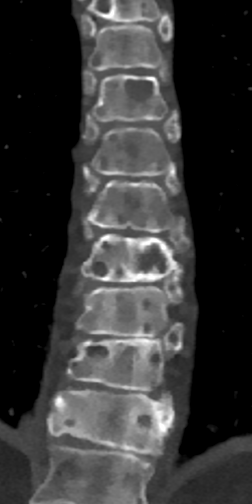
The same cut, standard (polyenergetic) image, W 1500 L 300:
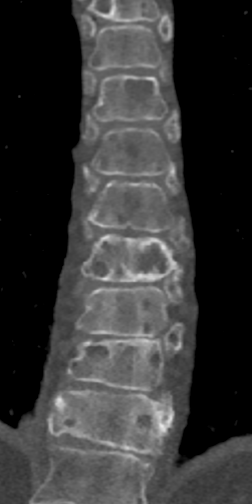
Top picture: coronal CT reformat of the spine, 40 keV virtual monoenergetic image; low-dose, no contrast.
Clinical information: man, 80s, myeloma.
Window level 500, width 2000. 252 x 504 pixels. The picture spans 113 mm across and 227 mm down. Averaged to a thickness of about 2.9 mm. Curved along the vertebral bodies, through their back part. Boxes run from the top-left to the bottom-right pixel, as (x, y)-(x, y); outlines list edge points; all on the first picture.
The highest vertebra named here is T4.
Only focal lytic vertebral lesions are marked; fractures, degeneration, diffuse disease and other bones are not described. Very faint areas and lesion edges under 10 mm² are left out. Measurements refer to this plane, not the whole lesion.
The image shows T4 to L1.
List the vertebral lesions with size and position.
Partly shown osteolytic lesion, at (96, 0)-(110, 12). 5 x 4 mm osteolytic lesion, at (92, 55)-(100, 65). 14 x 10 mm osteolytic lesion, outline (126, 81) (151, 82) (151, 96) (144, 102) (134, 101) (129, 98) (125, 91). Osteolytic lesion, 11 x 6 mm, at (125, 136)-(139, 158). 10 x 5 mm osteolytic lesion, at (121, 191)-(139, 207). Osteolytic lesion, 8 x 6 mm, at (92, 262)-(106, 275). Osteolytic lesion, 14 x 11 mm, outline (151, 247) (157, 248) (165, 259) (165, 270) (162, 272) (156, 264) (153, 264) (147, 271) (138, 270) (138, 255) (148, 252). Osteolytic lesion, 10 x 4 mm, at (86, 346)-(107, 355). 5 x 3 mm osteolytic lesion, at (151, 353)-(158, 363). 5 x 2 mm osteolytic lesion, at (64, 420)-(74, 425). Osteolytic lesion, 7 x 6 mm, at (138, 414)-(150, 426). 8 x 6 mm osteolytic lesion, at (60, 460)-(75, 473).
Summary: twelve osteolytic lesions.